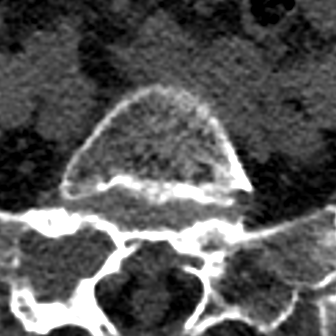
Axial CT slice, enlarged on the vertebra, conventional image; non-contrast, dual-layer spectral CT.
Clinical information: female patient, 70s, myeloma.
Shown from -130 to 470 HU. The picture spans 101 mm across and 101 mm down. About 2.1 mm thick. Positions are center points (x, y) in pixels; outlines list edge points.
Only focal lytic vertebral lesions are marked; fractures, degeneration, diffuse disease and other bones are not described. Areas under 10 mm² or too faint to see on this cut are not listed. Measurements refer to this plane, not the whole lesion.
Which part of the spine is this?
The slice lies in the lumbar spine.
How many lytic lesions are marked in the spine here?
One focal lytic lesion.
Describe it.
- Focal lytic lesion, 6 mm, at center (202, 173).